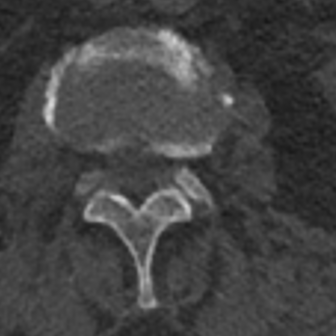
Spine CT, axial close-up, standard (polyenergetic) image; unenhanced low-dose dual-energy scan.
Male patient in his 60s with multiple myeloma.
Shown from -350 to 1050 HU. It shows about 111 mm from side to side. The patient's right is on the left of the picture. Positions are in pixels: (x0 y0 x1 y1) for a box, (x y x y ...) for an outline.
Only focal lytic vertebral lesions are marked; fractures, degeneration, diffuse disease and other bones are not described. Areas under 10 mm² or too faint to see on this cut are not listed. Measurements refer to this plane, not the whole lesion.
Region: lumbar spine.
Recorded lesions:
No focal lytic lesion is marked on this image.